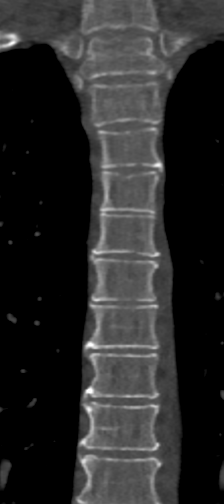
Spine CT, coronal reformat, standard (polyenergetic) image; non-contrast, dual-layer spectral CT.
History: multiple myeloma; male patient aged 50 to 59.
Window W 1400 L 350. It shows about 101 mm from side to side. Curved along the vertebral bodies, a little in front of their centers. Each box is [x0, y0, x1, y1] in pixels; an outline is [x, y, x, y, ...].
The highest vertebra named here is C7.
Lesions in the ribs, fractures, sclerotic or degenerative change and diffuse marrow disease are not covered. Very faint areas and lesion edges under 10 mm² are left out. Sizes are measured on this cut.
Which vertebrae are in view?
The image shows C7 to T10.
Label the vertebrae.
C7: [80, 0, 159, 33]
T1: [80, 37, 165, 79]
T2: [89, 81, 162, 125]
T3: [98, 127, 162, 167]
T4: [100, 171, 159, 213]
T5: [92, 214, 159, 256]
T6: [92, 258, 158, 301]
T7: [86, 305, 159, 348]
T8: [84, 353, 158, 398]
T9: [80, 402, 160, 449]
T10: [76, 456, 161, 503]
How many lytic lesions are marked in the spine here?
Five osteolytic lesions.
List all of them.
0.4 x 0.3 cm osteolytic lesion, at [146, 91, 152, 100].
0.8 x 0.3 cm osteolytic lesion, at [110, 181, 116, 197].
0.7 x 0.3 cm osteolytic lesion, at [132, 320, 139, 335].
1.0 x 0.6 cm osteolytic lesion, at [111, 363, 125, 385].
1.1 x 0.6 cm osteolytic lesion, at [131, 413, 145, 437].